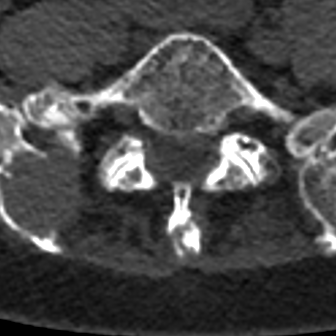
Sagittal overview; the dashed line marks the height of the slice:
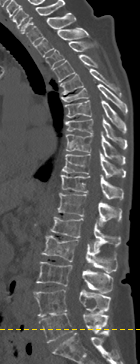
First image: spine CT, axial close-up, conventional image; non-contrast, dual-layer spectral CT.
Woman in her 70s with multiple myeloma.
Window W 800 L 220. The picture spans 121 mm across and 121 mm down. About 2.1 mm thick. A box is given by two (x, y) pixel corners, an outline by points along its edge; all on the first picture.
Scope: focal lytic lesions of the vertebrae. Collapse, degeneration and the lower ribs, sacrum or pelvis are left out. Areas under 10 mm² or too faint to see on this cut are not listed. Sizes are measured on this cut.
This is L5.
The vertebra's cross-section is at (25, 35)-(290, 228).
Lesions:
Focal osteolytic lesion, 10 x 5 mm, at (131, 73)-(154, 91). 10 x 5 mm focal osteolytic lesion, at (155, 46)-(173, 69).
In all, two focal osteolytic lesions on this image.